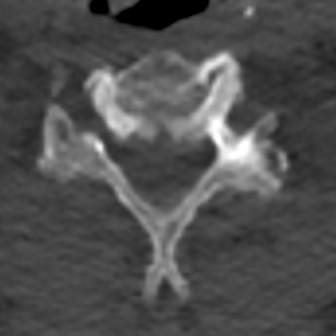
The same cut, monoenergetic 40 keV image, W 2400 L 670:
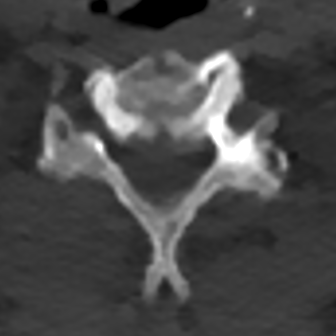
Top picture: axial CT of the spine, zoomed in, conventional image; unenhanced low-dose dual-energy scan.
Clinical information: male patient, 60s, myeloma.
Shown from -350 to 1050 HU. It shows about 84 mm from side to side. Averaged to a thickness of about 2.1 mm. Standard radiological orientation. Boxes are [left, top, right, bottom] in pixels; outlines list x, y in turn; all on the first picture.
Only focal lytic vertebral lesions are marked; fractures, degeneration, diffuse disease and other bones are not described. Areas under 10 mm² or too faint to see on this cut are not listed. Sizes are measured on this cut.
The slice lies in the cervical spine.
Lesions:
No focal lytic lesion is marked on this image.